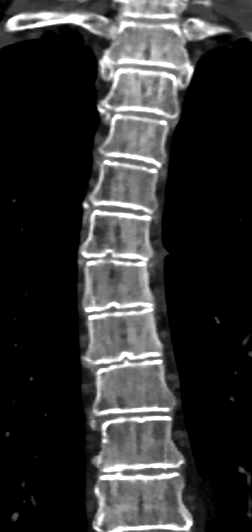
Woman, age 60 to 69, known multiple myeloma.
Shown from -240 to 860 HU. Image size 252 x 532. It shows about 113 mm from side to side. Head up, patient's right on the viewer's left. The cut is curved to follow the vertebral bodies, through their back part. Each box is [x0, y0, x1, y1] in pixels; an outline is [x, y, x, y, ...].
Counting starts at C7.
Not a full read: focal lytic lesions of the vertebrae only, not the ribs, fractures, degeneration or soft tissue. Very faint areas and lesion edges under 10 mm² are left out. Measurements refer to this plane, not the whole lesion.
Spine CT, coronal reformat, virtual monoenergetic reconstruction at 40 keV; unenhanced low-dose dual-energy scan.
Levels shown: C7 to T10.
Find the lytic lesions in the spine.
| Label | Size on this cut | Position |
|---|---|---|
| lytic lesion | 8 x 6 mm | [108, 88, 122, 104] |
| lytic lesion | 5 x 3 mm | [153, 77, 159, 87] |
| lytic lesion | 15 x 7 mm | [95, 168, 114, 199] |
| lytic lesion | 10 x 7 mm | in 2 parts (size of the first), [93, 227, 108, 248] and [95, 216, 107, 226] |
| lytic lesion | 14 x 6 mm | [108, 267, 122, 297] |
| lytic lesion | 5 x 3 mm | [119, 321, 126, 331] |
| lytic lesion | 6 x 4 mm | [117, 396, 126, 408] |
| lytic lesion | 11 x 7 mm | [106, 425, 126, 445] |
| lytic lesion | 8 x 6 mm | [152, 422, 164, 438] |
| lytic lesion | 11 x 4 mm | [105, 483, 113, 507] |
| lytic lesion | 12 x 8 mm | [160, 482, 179, 506] |